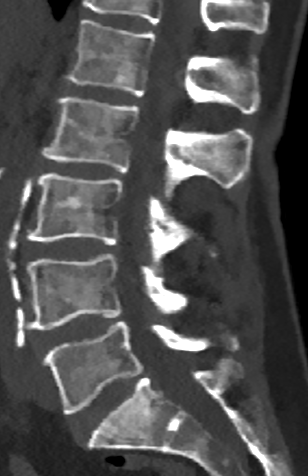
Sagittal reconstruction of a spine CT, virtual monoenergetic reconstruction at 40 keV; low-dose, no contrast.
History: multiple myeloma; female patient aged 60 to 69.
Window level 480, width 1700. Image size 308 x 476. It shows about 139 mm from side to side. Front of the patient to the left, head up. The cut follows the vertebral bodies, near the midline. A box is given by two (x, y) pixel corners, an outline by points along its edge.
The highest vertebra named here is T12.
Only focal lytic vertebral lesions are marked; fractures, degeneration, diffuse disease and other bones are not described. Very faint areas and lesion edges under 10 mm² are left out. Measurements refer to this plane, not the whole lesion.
Levels shown: T12 to L5.
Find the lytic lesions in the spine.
Focal lytic lesion, 18 x 10 mm, outline (119, 330) (121, 330) (123, 336) (123, 340) (119, 346) (128, 352) (128, 357) (134, 363) (131, 367) (120, 368) (122, 360) (107, 353) (107, 343) (105, 339) (112, 338).
Total: one focal lytic lesion.